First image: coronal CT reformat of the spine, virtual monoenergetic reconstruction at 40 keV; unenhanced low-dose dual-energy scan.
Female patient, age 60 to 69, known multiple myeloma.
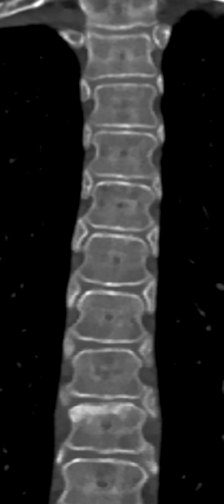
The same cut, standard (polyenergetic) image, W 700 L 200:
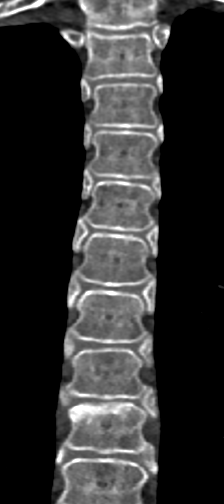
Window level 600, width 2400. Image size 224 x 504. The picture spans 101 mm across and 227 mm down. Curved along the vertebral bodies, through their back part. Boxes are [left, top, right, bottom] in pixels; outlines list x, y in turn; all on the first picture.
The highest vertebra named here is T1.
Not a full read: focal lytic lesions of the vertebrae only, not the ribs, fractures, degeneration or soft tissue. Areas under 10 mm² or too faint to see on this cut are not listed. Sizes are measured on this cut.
The image shows T1 to T10.
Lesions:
| Label | Size on this cut | Position |
|---|---|---|
| focal osteolytic lesion | partly shown | [94, 0, 108, 9] |
| focal osteolytic lesion | 10 x 5 mm | [129, 317, 140, 338] |
| focal osteolytic lesion | 6 x 5 mm | [118, 436, 130, 447] |
| focal osteolytic lesion | 10 x 6 mm | [94, 464, 115, 477] |